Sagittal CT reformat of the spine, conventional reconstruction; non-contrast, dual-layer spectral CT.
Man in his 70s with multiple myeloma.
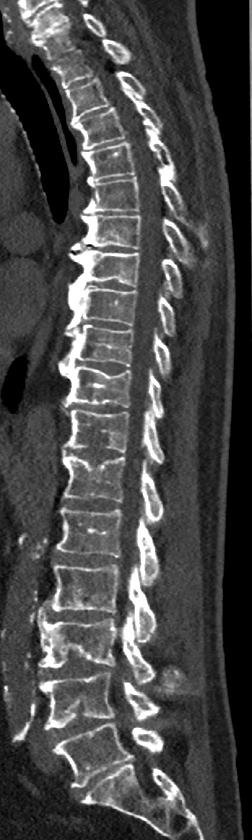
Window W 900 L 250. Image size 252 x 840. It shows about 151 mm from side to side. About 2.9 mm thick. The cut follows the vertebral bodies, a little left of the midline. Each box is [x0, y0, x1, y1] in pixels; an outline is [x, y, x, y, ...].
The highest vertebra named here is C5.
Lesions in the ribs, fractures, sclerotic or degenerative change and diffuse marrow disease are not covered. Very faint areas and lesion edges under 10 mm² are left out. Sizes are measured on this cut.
Vertebrae in view: C5 to L5.
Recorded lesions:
| Finding | Size | Location |
|---|---|---|
| focal osteolytic lesion | 10 x 3 mm | [93, 84, 98, 99] |
| focal osteolytic lesion | 16 x 7 mm | [83, 332, 97, 357] |
| focal osteolytic lesion | 18 x 7 mm | [80, 370, 92, 399] |
| focal osteolytic lesion | 25 x 18 mm | [77, 414, 108, 445] |
| focal osteolytic lesion | 8 x 5 mm | [65, 540, 77, 548] |
| focal osteolytic lesion | 10 x 7 mm | [60, 570, 72, 586] |
| focal osteolytic lesion | 11 x 8 mm | [70, 682, 86, 696] |